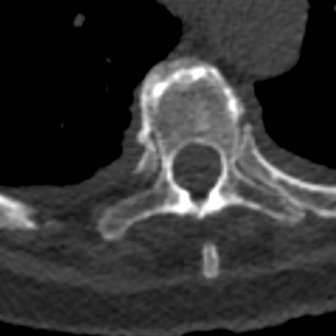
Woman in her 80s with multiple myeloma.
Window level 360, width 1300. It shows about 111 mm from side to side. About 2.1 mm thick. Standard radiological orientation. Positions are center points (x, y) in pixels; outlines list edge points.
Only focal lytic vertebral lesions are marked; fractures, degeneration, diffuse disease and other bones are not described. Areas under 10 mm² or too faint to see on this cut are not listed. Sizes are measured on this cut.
Spine CT, axial close-up, standard (polyenergetic) image; unenhanced low-dose dual-energy scan.
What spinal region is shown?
Thoracic spine.
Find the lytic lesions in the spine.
No lytic lesion is recorded on this cut.